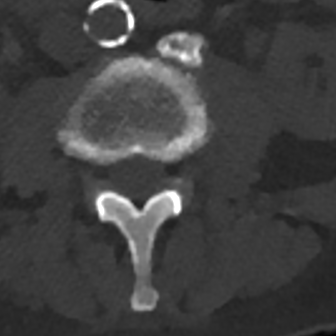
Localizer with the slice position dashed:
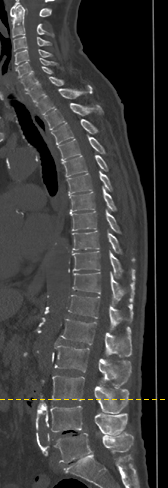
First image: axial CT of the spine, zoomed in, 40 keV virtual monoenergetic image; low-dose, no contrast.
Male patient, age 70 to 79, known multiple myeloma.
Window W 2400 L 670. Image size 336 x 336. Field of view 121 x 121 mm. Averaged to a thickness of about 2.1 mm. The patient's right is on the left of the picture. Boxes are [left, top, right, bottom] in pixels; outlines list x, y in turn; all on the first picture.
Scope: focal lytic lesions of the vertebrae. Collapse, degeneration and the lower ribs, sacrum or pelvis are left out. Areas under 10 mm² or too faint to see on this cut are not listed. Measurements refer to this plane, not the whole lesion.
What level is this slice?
This is L3.
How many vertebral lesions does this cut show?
No focal lytic lesion is marked on this image.